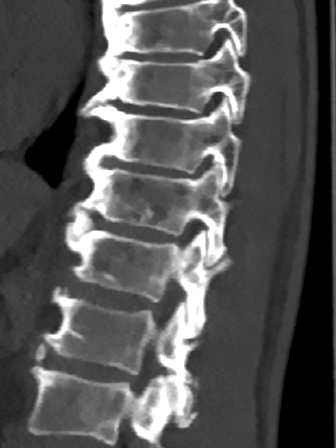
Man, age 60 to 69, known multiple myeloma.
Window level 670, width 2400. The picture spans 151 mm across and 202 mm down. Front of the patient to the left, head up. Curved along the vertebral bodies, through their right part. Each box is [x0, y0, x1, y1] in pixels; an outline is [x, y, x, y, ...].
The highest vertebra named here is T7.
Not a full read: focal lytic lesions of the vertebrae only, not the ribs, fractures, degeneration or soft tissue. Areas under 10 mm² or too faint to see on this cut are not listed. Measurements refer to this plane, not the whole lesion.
Spine CT, sagittal reformat, monoenergetic 40 keV image; low-dose technique without contrast.
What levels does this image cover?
The image shows T7 to L2.
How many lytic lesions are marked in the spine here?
Two focal lytic lesions.
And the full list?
5 x 3 mm focal lytic lesion, at [131, 212, 140, 220].
9 x 7 mm focal lytic lesion, at [150, 205, 166, 223].